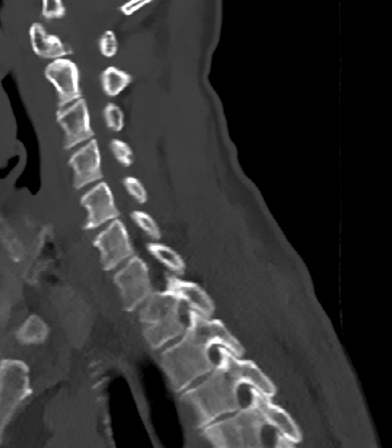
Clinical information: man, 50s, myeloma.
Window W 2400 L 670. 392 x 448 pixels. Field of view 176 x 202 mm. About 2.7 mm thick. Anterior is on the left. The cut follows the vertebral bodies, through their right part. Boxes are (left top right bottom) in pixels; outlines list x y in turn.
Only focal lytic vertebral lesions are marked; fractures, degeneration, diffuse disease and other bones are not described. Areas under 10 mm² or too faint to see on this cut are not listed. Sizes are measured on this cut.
Sagittal CT reformat of the spine, monoenergetic 40 keV image; unenhanced low-dose dual-energy scan.
Vertebrae in view: C1 to T4.
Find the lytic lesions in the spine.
Focal lytic lesion, 7 x 5 mm, at (64 114 74 128).
Total: one focal lytic lesion.